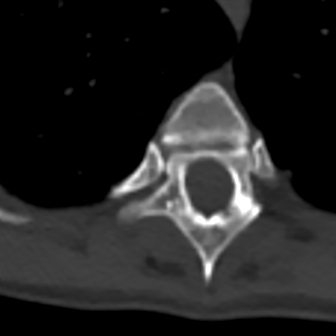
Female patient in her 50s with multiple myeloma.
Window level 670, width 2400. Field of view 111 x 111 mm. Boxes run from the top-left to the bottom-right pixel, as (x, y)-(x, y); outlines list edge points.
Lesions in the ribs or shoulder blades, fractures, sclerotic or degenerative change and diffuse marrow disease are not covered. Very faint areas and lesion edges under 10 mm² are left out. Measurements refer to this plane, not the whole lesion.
Axial CT slice, enlarged on the vertebra, monoenergetic 40 keV image; low-dose, no contrast.
Region: thoracic spine.
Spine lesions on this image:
No lytic lesion is recorded on this cut.